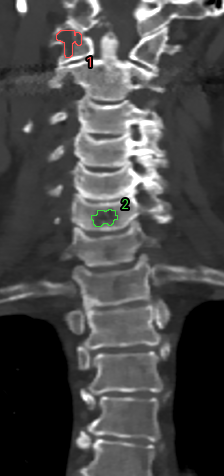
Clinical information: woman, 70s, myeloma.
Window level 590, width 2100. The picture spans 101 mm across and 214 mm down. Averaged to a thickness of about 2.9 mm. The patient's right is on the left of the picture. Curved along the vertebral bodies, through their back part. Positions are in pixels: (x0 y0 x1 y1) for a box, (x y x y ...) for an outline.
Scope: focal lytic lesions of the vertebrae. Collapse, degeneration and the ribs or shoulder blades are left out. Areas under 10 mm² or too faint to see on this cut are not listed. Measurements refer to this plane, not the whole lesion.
Coronal reconstruction of a spine CT, virtual monoenergetic reconstruction at 40 keV; low-dose, no contrast.
Levels shown: C1 to T5.
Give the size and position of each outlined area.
1. 12 by 10 mm focal osteolytic lesion, outline (61 31 73 31 74 36 76 33 80 35 79 44 75 40 71 43 71 54 69 56 66 56 65 54 65 42 57 38 57 35).
2. 11 by 7 mm focal osteolytic lesion, at (92 210 116 225).